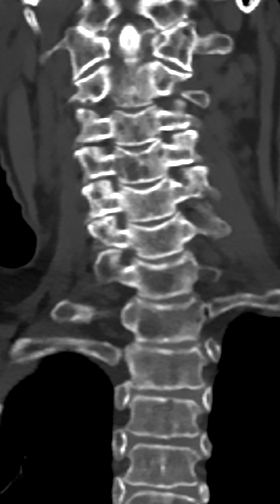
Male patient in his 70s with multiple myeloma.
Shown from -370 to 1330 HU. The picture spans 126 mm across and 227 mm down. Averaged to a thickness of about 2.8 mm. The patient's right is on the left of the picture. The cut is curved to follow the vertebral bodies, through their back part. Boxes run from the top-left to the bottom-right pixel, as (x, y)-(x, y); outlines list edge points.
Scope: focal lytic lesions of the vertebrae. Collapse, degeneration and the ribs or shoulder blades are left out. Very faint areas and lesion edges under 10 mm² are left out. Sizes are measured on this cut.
Spine CT, coronal reformat, virtual monoenergetic reconstruction at 40 keV; low-dose, no contrast.
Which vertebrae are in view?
Vertebrae in view: C1 to T5.
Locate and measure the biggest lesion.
Lytic lesion, 19 by 8 mm, outline (126, 161) (145, 167) (148, 170) (147, 176) (132, 180) (126, 172) (116, 169) (112, 165) (107, 166) (110, 163) (122, 166).
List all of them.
Lytic lesion, 6 by 3 mm, at (133, 127)-(141, 139).
Lytic lesion, 19 by 8 mm, outline (126, 161) (145, 167) (148, 170) (147, 176) (132, 180) (126, 172) (116, 169) (112, 165) (107, 166) (110, 163) (122, 166).
Lytic lesion, 11 by 8 mm, at (150, 273)-(172, 290).